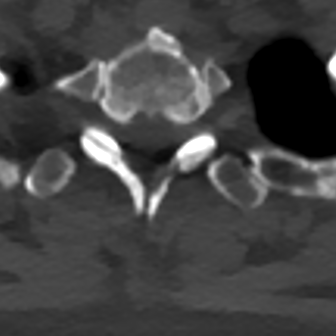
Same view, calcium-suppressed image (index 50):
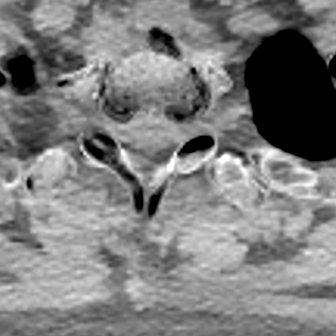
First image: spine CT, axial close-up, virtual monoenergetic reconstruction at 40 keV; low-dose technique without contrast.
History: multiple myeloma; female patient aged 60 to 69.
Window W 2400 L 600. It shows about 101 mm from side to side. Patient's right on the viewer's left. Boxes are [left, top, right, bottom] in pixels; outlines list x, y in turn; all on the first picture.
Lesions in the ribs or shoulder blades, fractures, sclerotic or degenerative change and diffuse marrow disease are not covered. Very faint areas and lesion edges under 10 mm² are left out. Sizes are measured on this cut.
Region: thoracic spine.
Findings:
| Finding | Size | Location |
|---|---|---|
| focal osteolytic lesion | 12 mm | [146, 55, 182, 73] |